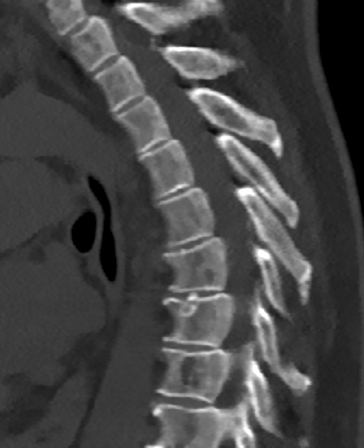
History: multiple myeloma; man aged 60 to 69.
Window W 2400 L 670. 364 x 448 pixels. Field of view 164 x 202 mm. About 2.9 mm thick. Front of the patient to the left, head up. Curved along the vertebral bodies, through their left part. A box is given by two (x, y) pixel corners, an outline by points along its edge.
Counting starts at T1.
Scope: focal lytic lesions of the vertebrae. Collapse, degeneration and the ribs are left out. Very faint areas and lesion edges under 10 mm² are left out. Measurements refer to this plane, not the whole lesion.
Spine CT, sagittal reformat, monoenergetic 40 keV image; low-dose, no contrast.
Levels shown: T1 to T10.
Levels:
T1: (47, 0)-(85, 33)
T2: (73, 0)-(221, 70)
T3: (95, 46)-(234, 111)
T4: (117, 88)-(282, 156)
T5: (142, 134)-(297, 226)
T6: (158, 187)-(311, 292)
T7: (166, 238)-(282, 310)
T8: (164, 292)-(310, 393)
T9: (158, 345)-(274, 429)
T10: (147, 404)-(256, 447)
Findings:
Focal lytic lesion, 15 x 8 mm, at (181, 357)-(198, 388). Focal lytic lesion, partly shown, at (175, 441)-(189, 447). 8 x 5 mm focal lytic lesion, at (185, 417)-(195, 435).
Total: three focal lytic lesions.